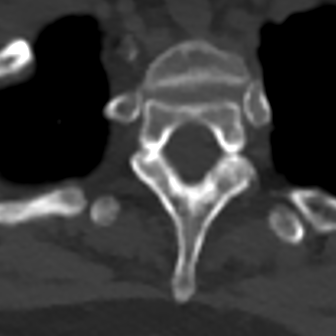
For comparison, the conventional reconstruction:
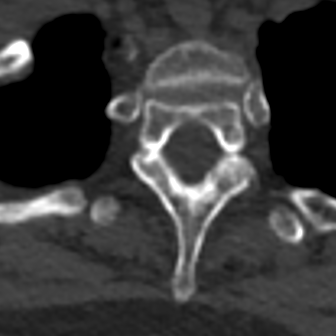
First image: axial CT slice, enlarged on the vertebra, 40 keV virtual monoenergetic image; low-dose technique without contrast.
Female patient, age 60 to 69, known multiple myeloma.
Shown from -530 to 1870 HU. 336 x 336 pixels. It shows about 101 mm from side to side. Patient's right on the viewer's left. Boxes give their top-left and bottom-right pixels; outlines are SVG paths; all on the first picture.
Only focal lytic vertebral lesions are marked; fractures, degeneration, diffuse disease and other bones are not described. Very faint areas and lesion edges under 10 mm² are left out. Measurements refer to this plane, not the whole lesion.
Thoracic spine.
Levels in the slice: T1, T2 and T3.
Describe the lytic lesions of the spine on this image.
[{"label": "focal osteolytic lesion", "size": "0.8 x 0.7 cm", "location": "outline M153 107L170 113L173 119L156 134L149 129L152 120L149 111Z"}]